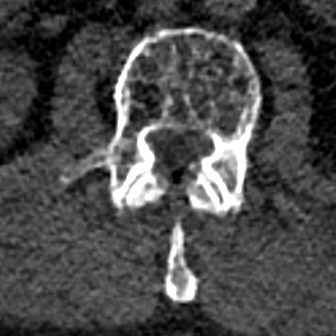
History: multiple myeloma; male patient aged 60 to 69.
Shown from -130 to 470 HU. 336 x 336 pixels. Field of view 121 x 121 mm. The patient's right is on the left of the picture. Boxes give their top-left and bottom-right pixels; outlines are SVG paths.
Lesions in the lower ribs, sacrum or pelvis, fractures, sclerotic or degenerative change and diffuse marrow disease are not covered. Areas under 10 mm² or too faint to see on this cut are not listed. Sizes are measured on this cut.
Transverse CT image centered on the spine, conventional image; low-dose technique without contrast.
The slice lies in the lumbar spine.
Findings:
Focal lytic lesion, 0.6 x 0.4 cm, at x1=121 y1=151 x2=134 y2=164. Focal lytic lesion, 1.6 x 1.2 cm, seen as 2 separate areas, of which the first was measured, x1=130 y1=81 x2=164 y2=123 and x1=140 y1=56 x2=156 y2=77. Focal lytic lesion, 1.4 x 1.1 cm, seen as 5 separate areas, of which the first was measured, outline M176 35H182L187 39L193 36L189 40L191 54L186 59L185 71L179 69L180 59L176 47L174 45L166 49L163 47Z, x1=214 y1=103 x2=237 y2=134, x1=211 y1=45 x2=232 y2=74, x1=171 y1=89 x2=187 y2=118 and x1=233 y1=76 x2=248 y2=93.
Total: three focal lytic lesions. The largest measures 1.6 x 1.2 cm.